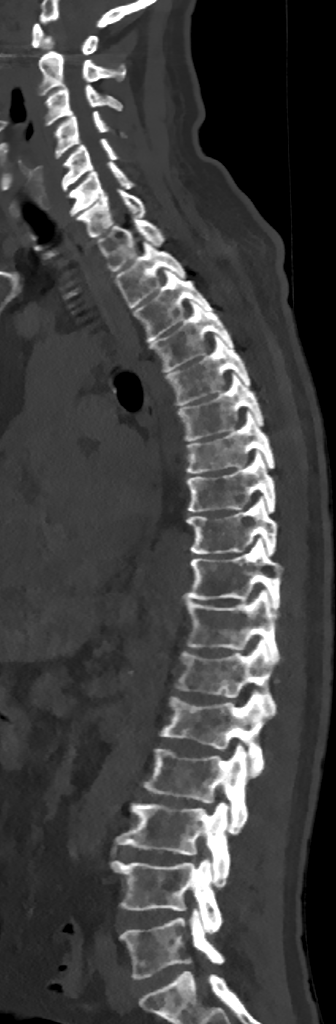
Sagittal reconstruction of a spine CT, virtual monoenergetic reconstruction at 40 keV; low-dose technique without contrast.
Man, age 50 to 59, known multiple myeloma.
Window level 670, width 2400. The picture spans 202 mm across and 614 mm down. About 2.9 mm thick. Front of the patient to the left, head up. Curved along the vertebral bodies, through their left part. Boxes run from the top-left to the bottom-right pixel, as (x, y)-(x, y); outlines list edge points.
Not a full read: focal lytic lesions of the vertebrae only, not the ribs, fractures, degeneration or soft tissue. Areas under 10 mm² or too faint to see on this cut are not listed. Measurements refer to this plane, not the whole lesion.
The image shows C1 to L5.
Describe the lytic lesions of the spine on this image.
- 6 by 5 mm osteolytic lesion, at (93, 223)-(101, 230).
- 9 by 7 mm osteolytic lesion, in 3 parts (size of the first), (104, 239)-(117, 251), (109, 255)-(121, 265) and (115, 232)-(122, 237).
- 17 by 10 mm osteolytic lesion, at (120, 277)-(141, 297).
- 19 by 14 mm osteolytic lesion, in 2 parts (size of the first), (142, 305)-(171, 333) and (172, 309)-(179, 316).
- 23 by 16 mm osteolytic lesion, outline (180, 332) (184, 332) (185, 334) (185, 341) (182, 345) (189, 352) (195, 353) (182, 355) (180, 359) (176, 359) (177, 358) (172, 351) (170, 343) (167, 342) (165, 344) (159, 344) (159, 342) (164, 342) (168, 339) (175, 338).
- 21 by 17 mm osteolytic lesion, outline (195, 365) (204, 366) (204, 369) (201, 371) (203, 375) (202, 379) (195, 379) (193, 381) (196, 383) (195, 386) (199, 390) (201, 390) (201, 384) (203, 383) (206, 384) (209, 387) (209, 389) (208, 391) (200, 392) (194, 395) (189, 395) (188, 392) (191, 389) (188, 387) (182, 387) (182, 384) (179, 379) (179, 374) (194, 368).
- 18 by 14 mm osteolytic lesion, in 2 parts (size of the first), (198, 403)-(220, 431) and (226, 416)-(235, 423).
- 6 by 3 mm osteolytic lesion, at (223, 439)-(229, 446).
- 21 by 13 mm osteolytic lesion, outline (220, 478) (225, 480) (223, 484) (226, 489) (225, 491) (220, 494) (221, 496) (219, 498) (215, 499) (213, 497) (214, 493) (211, 490) (209, 490) (207, 495) (211, 499) (202, 501) (210, 502) (203, 507) (200, 504) (197, 497) (197, 493) (201, 492) (207, 486) (207, 481) (214, 481).
- 21 by 16 mm osteolytic lesion, in 2 parts (size of the first), outline (207, 521) (212, 521) (222, 526) (216, 538) (219, 544) (224, 541) (234, 541) (234, 543) (227, 548) (209, 550) (209, 545) (206, 542) (203, 534) (203, 527) and (237, 517)-(254, 534).
- 31 by 19 mm osteolytic lesion, outline (224, 563) (234, 563) (238, 567) (243, 568) (242, 572) (248, 579) (241, 588) (234, 588) (229, 592) (223, 592) (219, 595) (206, 595) (203, 592) (199, 592) (199, 586) (205, 582) (207, 574) (204, 569) (214, 572) (219, 565) (217, 564).
- 30 by 17 mm osteolytic lesion, outline (198, 609) (205, 611) (228, 612) (229, 617) (238, 617) (239, 614) (244, 614) (244, 622) (239, 628) (218, 629) (217, 636) (212, 638) (207, 629) (200, 629) (206, 625) (201, 623) (196, 612).
- 24 by 11 mm osteolytic lesion, outline (195, 659) (201, 662) (203, 665) (208, 664) (210, 662) (217, 662) (219, 664) (223, 662) (225, 663) (224, 664) (226, 668) (221, 670) (215, 667) (213, 672) (217, 675) (216, 676) (212, 676) (211, 673) (206, 671) (203, 671) (200, 676) (188, 676) (187, 675) (189, 671) (194, 669).
- 23 by 14 mm osteolytic lesion, at (194, 709)-(230, 732).
- 36 by 21 mm osteolytic lesion, outline (167, 757) (176, 760) (176, 765) (172, 768) (173, 772) (171, 775) (174, 777) (173, 784) (177, 788) (180, 788) (185, 781) (192, 780) (190, 778) (192, 770) (188, 768) (188, 764) (193, 764) (196, 761) (204, 763) (209, 761) (209, 771) (213, 777) (205, 778) (201, 783) (206, 788) (206, 792) (203, 793) (194, 784) (190, 785) (188, 792) (184, 790) (182, 793) (171, 789) (164, 790) (155, 787) (155, 782) (165, 767) (163, 758).
- 28 by 21 mm osteolytic lesion, outline (161, 810) (166, 813) (164, 816) (168, 820) (176, 812) (182, 817) (184, 813) (187, 815) (187, 823) (183, 825) (184, 831) (179, 834) (179, 843) (153, 844) (147, 839) (146, 835) (149, 832) (147, 829) (148, 820).
- 16 by 10 mm osteolytic lesion, in 2 parts (size of the first), (161, 870)-(181, 891) and (144, 881)-(154, 890).
- 12 by 9 mm osteolytic lesion, in 4 parts (size of the first), (137, 951)-(154, 969), (139, 932)-(152, 943), (175, 926)-(185, 934) and (178, 950)-(188, 958).